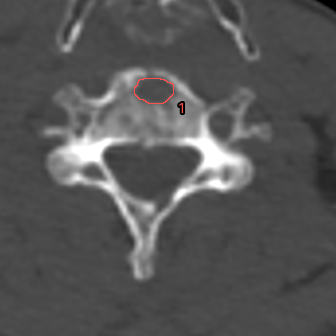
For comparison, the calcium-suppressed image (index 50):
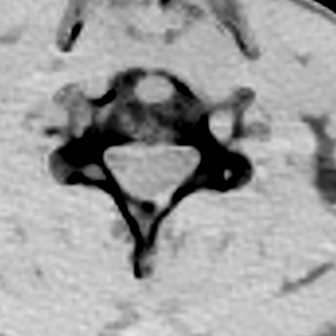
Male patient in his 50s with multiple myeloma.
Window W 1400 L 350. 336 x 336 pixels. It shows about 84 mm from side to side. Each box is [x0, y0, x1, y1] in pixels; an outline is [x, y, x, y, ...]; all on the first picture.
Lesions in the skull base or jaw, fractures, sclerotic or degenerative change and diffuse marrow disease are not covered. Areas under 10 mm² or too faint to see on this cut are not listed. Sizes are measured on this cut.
First image: transverse CT image centered on the spine, conventional image; non-contrast, dual-layer spectral CT.
The slice lies in the cervical spine.
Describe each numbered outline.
1. Focal osteolytic lesion, 10 x 6 mm, at [135, 79, 172, 102].